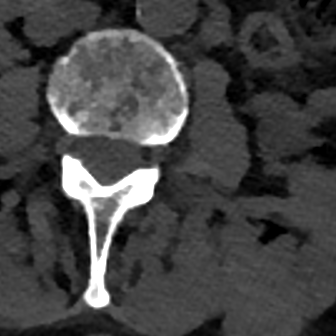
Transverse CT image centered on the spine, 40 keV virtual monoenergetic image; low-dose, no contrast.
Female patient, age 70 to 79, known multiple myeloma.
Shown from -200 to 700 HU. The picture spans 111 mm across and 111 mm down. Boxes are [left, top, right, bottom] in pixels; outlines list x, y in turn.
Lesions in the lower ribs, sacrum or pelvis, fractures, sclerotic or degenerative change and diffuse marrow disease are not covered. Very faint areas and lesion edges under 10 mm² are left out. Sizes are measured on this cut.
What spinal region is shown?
The slice lies in the lumbar spine.
Level: L2.
Vertebra: [46, 29, 188, 306].
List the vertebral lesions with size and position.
- Focal osteolytic lesion, 6 by 4 mm, at [69, 102, 82, 116].
- Focal osteolytic lesion, 6 by 3 mm, at [96, 222, 105, 238].
- Focal osteolytic lesion, 6 by 5 mm, at [121, 97, 138, 114].